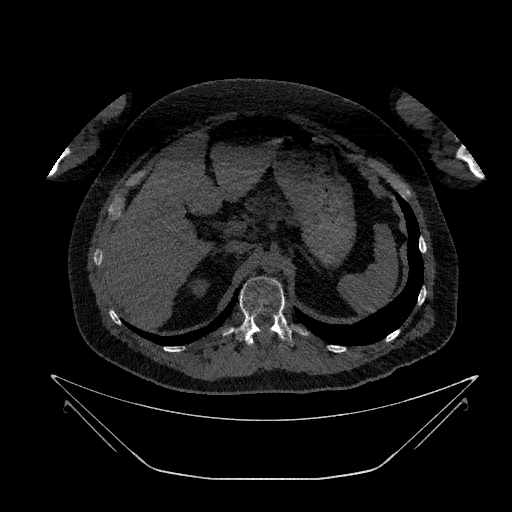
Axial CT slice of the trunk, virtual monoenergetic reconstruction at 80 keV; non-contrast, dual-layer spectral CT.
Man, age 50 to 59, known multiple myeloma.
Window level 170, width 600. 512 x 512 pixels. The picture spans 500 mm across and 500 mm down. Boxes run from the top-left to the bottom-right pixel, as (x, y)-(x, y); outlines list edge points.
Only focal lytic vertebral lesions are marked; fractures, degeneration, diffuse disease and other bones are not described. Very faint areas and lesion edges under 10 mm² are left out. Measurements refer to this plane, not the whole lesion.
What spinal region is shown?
Region: lumbar spine.
The vertebra's cross-section is at (224, 276)-(292, 345).
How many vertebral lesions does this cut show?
One osteolytic lesion.
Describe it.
Osteolytic lesion, 1.6 x 1.0 cm, at (263, 303)-(278, 312).